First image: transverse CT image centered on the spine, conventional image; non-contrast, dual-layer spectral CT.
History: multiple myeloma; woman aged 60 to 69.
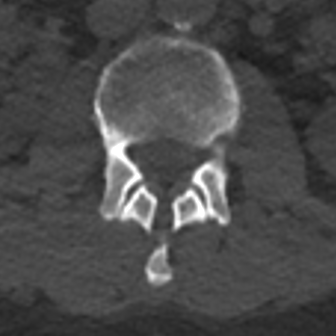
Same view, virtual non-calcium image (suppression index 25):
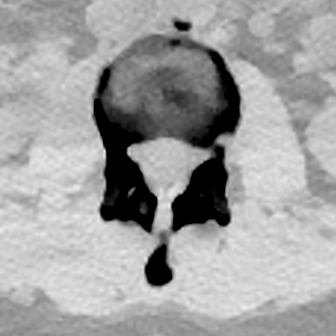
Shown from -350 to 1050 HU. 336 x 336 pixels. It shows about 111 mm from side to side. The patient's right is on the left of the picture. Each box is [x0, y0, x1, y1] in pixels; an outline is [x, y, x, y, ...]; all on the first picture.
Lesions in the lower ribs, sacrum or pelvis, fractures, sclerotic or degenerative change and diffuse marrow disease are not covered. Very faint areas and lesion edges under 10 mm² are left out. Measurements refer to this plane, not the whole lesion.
Lumbar spine.
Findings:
No lytic lesion was outlined on this cut.